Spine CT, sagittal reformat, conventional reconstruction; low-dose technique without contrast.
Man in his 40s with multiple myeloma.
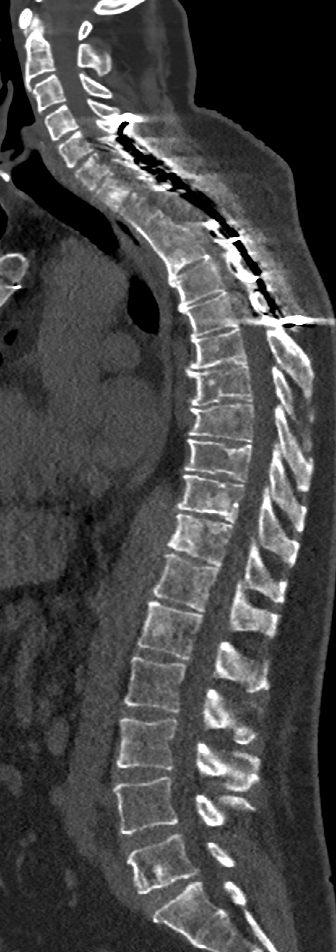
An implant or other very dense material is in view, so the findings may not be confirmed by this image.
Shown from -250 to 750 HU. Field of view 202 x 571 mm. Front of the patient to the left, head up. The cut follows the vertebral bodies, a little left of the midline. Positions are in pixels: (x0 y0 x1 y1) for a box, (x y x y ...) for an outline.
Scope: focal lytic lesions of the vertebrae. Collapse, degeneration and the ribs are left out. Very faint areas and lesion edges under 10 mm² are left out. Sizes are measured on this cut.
Vertebrae in view: C1 to L5.
Lesions:
7 x 4 mm focal osteolytic lesion, at (79 139 86 149). 8 x 6 mm focal osteolytic lesion, at (183 626 193 637). Focal osteolytic lesion, 13 x 6 mm, at (139 861 154 879).
Summary: three focal osteolytic lesions. Largest: 13 x 6 mm.